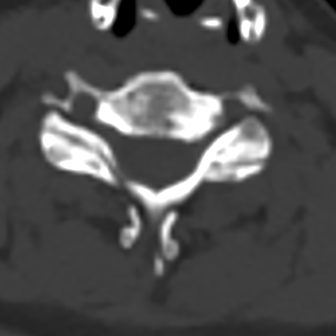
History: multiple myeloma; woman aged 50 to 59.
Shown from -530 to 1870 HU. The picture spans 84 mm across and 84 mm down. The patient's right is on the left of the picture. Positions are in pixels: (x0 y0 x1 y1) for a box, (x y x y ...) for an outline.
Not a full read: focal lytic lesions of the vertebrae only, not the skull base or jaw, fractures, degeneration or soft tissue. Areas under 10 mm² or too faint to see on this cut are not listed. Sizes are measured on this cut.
Axial CT of the spine, zoomed in, 40 keV virtual monoenergetic image; non-contrast, dual-layer spectral CT.
The slice lies in the cervical spine.
The slice cuts parts of C5 and C6.
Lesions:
No lytic lesion was outlined on this cut.